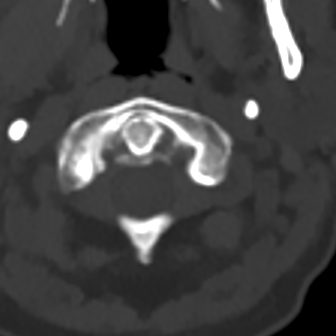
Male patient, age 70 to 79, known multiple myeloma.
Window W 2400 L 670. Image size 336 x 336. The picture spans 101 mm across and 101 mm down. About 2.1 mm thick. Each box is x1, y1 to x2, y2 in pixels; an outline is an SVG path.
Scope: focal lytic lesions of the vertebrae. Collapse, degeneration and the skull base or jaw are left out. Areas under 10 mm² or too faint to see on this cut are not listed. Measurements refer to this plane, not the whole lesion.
Axial CT slice, enlarged on the vertebra, monoenergetic 40 keV image; unenhanced low-dose dual-energy scan.
Levels in the slice: C1 and C2.
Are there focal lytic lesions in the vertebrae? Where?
No focal lytic lesion is marked on this image.